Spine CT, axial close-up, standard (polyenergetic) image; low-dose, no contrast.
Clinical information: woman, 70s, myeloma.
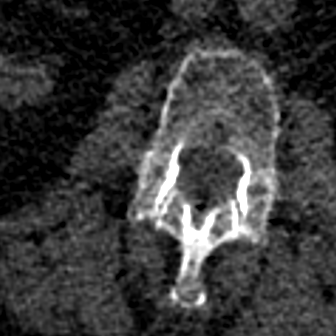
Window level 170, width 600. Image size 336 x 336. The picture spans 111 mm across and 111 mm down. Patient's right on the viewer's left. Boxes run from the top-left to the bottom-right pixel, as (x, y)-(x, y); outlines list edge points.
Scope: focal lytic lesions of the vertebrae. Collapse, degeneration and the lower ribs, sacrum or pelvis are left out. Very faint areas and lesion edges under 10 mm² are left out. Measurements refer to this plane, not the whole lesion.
Region: lumbar spine.
The slice cuts parts of L2 and L3.
L3 lies at (130, 49)-(279, 243).
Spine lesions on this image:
No lytic lesion was outlined on this cut.